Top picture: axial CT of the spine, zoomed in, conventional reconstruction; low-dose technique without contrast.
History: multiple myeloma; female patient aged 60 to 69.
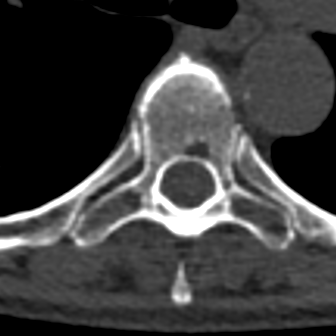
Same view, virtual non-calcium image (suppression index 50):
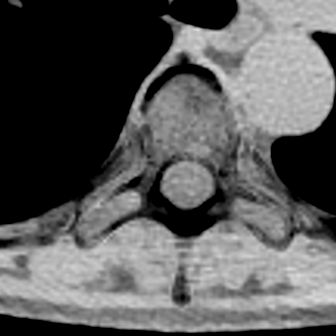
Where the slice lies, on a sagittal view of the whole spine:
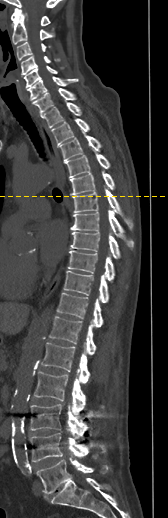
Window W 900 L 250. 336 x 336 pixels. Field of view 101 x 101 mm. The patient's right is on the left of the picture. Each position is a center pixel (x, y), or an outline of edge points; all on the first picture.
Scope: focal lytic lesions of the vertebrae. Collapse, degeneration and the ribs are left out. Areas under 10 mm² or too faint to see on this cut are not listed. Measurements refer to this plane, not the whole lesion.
The slice cuts parts of T5 and T6.
Spine lesions on this image:
Focal osteolytic lesion, 7 by 4 mm, at center (196, 150).
Summary: one focal osteolytic lesion.